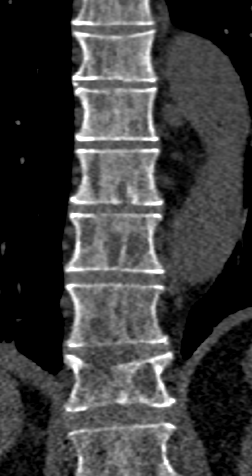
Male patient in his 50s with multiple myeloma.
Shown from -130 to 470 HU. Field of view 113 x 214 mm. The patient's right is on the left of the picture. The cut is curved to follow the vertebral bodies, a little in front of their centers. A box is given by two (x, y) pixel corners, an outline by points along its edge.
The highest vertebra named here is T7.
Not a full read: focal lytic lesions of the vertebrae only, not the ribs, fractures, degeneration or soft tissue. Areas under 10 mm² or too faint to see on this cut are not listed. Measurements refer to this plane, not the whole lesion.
Spine CT, coronal reformat, conventional image; low-dose, no contrast.
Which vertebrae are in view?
Vertebrae in view: T7 to L2.
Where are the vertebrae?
T7: (74, 0)-(153, 24); T8: (74, 31)-(156, 80); T9: (76, 88)-(157, 141); T10: (72, 149)-(161, 204); T11: (65, 214)-(163, 273); T12: (66, 284)-(167, 347); L1: (65, 353)-(173, 412); L2: (68, 423)-(179, 475)
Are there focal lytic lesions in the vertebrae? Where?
- Lytic lesion, 10 x 8 mm, at (90, 94)-(108, 111); attenuation near 90 HU.
- Lytic lesion, 10 x 8 mm, at (129, 117)-(147, 135).
- Lytic lesion, 17 x 7 mm, outline (96, 155) (97, 166) (99, 168) (99, 179) (97, 181) (99, 192) (94, 191) (89, 176) (84, 173) (84, 170) (90, 167) (90, 162); attenuation near 50 HU.
- Lytic lesion, 11 x 6 mm, at (115, 181)-(129, 203).
- Lytic lesion, 16 x 8 mm, seen as 2 separate areas, of which the first was measured, outline (115, 232) (120, 237) (122, 244) (118, 251) (116, 264) (111, 266) (109, 265) (109, 250) (104, 244) (109, 239) (110, 234) and outline (86, 218) (93, 218) (93, 241) (82, 248) (82, 222); attenuation near 40 HU.
- Lytic lesion, 16 x 10 mm, outline (131, 233) (138, 234) (140, 238) (144, 238) (145, 241) (149, 243) (148, 249) (140, 255) (138, 263) (132, 267) (135, 259) (130, 257) (127, 252) (127, 240); attenuation near 50 HU.
- Lytic lesion, 9 x 6 mm, at (90, 318)-(103, 336).
- Lytic lesion, 6 x 3 mm, seen as 2 separate areas, of which the first was measured, (139, 314)-(150, 325) and (127, 323)-(132, 336).
- Lytic lesion, 7 x 5 mm, at (141, 288)-(155, 301).
- Lytic lesion, 15 x 11 mm, seen as 2 separate areas, of which the first was measured, outline (83, 367) (91, 369) (109, 368) (112, 379) (106, 380) (101, 391) (99, 389) (91, 389) (87, 384) (82, 386) (80, 370) and outline (147, 363) (151, 365) (155, 374) (155, 392) (152, 397) (140, 393) (139, 390) (135, 388) (133, 381) (135, 371) (142, 368); attenuation near 60 HU.
- Lytic lesion, 13 x 8 mm, outline (97, 441) (101, 441) (100, 446) (105, 448) (105, 459) (103, 462) (87, 465) (86, 463) (90, 460) (92, 443); attenuation near 40 HU.
- Lytic lesion, partly visible, outline (148, 429) (152, 431) (153, 437) (161, 449) (161, 461) (157, 464) (157, 475) (145, 475) (141, 470) (142, 467) (147, 464) (142, 455) (146, 447) (141, 441) (141, 436) (142, 434) (144, 436); attenuation near 50 HU.